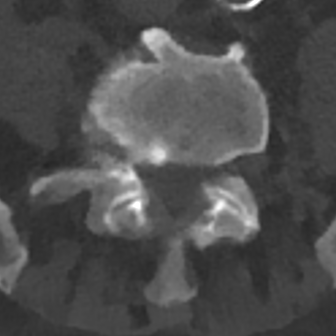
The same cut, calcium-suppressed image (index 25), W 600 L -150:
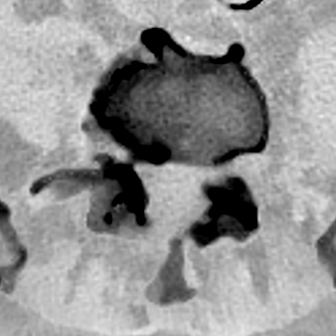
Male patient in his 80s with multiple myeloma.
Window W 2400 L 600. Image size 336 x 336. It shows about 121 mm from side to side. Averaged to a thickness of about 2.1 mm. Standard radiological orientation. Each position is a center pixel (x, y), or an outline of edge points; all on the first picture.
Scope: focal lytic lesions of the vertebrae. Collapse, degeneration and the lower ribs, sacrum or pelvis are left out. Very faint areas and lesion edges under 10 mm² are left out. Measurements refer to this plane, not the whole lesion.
Top picture: spine CT, axial close-up, monoenergetic 40 keV image; unenhanced low-dose dual-energy scan.
The slice lies in the lumbar spine.
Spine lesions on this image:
No focal lytic lesion is marked on this image.